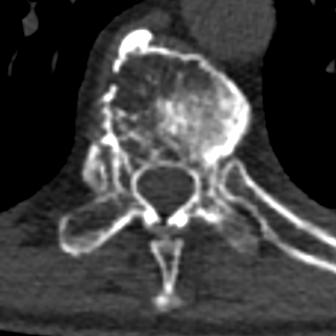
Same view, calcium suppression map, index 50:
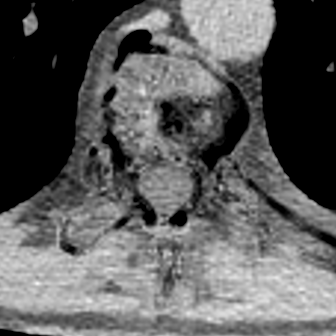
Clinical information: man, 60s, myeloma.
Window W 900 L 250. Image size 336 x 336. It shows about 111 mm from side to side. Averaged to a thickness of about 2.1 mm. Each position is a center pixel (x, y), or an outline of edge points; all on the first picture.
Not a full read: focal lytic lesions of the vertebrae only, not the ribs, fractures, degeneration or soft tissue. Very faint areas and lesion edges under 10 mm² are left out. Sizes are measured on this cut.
Top picture: axial CT slice, enlarged on the vertebra, conventional image; low-dose technique without contrast.
Thoracic spine.
Levels in the slice: T8 and T9.
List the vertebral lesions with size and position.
Osteolytic lesion, 35 x 18 mm, seen as 4 separate areas, of which the first was measured, outline (150, 54) (185, 63) (196, 60) (198, 67) (209, 76) (212, 88) (202, 91) (184, 82) (184, 74) (179, 71) (174, 76) (173, 92) (169, 95) (158, 93) (147, 109) (128, 112) (111, 106) (119, 89) (110, 79) (132, 57), center (136, 148), center (170, 154) and center (147, 122); attenuation near 0 HU.